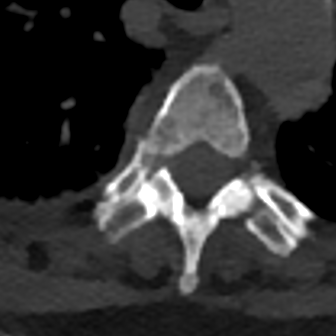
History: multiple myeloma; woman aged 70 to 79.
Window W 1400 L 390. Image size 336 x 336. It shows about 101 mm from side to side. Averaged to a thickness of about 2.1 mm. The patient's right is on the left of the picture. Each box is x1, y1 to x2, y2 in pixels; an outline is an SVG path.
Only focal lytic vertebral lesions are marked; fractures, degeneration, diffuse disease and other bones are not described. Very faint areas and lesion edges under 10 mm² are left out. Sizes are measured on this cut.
Axial CT slice, enlarged on the vertebra, virtual monoenergetic reconstruction at 40 keV; non-contrast, dual-layer spectral CT.
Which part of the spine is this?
Thoracic spine.
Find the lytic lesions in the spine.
9 x 4 mm lytic lesion, at x1=209 y1=83 x2=231 y2=108.